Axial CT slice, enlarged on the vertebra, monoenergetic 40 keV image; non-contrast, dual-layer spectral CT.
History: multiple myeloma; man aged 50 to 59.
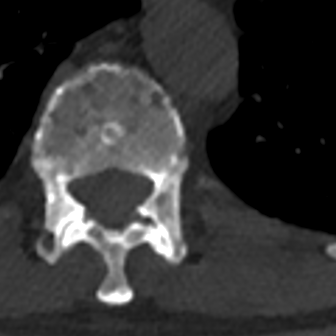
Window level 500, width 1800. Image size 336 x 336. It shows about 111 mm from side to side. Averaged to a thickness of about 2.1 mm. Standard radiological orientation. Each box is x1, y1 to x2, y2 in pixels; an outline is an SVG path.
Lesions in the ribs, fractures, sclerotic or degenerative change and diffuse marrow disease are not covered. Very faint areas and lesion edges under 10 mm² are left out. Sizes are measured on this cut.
Thoracic spine.
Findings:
- Osteolytic lesion, 8 x 3 mm, at x1=43 y1=229 x2=53 y2=250.
- Osteolytic lesion, 7 x 4 mm, at x1=152 y1=92 x2=165 y2=110.